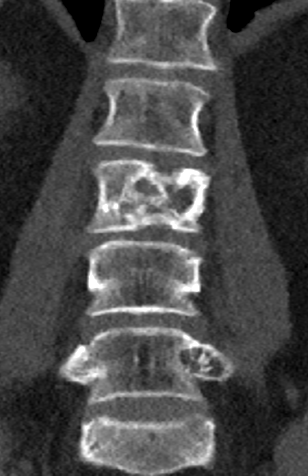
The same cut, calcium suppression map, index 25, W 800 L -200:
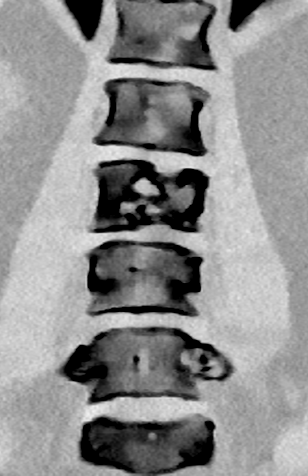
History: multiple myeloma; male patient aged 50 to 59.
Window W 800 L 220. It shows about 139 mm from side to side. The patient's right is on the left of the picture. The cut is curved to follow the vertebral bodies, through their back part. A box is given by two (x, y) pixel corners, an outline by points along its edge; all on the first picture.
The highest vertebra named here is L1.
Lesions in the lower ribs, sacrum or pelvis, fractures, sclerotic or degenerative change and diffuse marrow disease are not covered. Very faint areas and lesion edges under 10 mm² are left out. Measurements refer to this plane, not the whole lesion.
First image: spine CT, coronal reformat, virtual monoenergetic reconstruction at 80 keV; non-contrast, dual-layer spectral CT.
Vertebrae in view: L1 to L5.
Spine lesions on this image:
13 mm focal osteolytic lesion, seen as 2 separate areas, of which the first was measured, outline (160, 37) (162, 37) (164, 41) (171, 41) (174, 48) (179, 52) (176, 53) (171, 60) (154, 60) (151, 57) (156, 57) (160, 52) (164, 53) (166, 51) (161, 47) (160, 44) (162, 41) (159, 38) and (183, 22)-(198, 39). 15 mm focal osteolytic lesion, seen as 3 separate areas, of which the first was measured, (166, 185)-(194, 212), (135, 180)-(155, 194) and (120, 201)-(135, 208). 8 mm focal osteolytic lesion, at (146, 203)-(161, 214). 14 mm focal osteolytic lesion, at (138, 346)-(148, 375). 7 mm focal osteolytic lesion, seen as 2 separate areas, of which the first was measured, (211, 359)-(221, 372) and (181, 354)-(189, 363).
Summary: five focal osteolytic lesions.